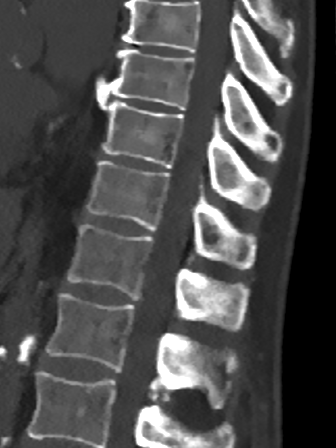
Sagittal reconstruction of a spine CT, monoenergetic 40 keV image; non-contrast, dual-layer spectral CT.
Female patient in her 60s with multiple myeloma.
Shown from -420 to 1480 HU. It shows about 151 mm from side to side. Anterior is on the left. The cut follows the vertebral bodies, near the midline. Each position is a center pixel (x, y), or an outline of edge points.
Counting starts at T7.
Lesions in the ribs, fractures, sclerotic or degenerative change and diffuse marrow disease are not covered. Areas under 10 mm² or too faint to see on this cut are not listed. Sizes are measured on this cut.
The image shows T7 to L2.
Findings:
- 6 mm osteolytic lesion, at center (151, 15).
- 7 mm osteolytic lesion, at center (167, 150).